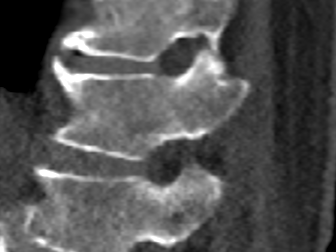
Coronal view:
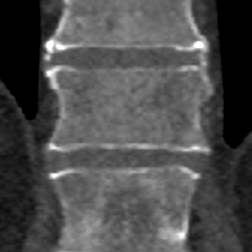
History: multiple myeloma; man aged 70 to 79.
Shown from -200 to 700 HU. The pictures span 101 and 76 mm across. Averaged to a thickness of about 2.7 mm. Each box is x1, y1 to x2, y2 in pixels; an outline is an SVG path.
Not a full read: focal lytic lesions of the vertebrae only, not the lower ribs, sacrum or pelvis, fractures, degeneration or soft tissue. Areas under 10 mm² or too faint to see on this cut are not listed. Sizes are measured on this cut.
Spine CT, one level in sagittal and coronal reformats, standard (polyenergetic) image; low-dose, no contrast.
Region: thoracic and lumbar spine.
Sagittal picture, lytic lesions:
8 x 4 mm lytic lesion, at x1=128 y1=123 x2=152 y2=135.
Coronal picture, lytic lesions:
- 6 x 4 mm lytic lesion, at x1=172 y1=114 x2=188 y2=130.
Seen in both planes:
Sagittal x1=128 y1=123 x2=152 y2=135 matches coronal x1=172 y1=114 x2=188 y2=130; AP 7 mm, transverse 5 mm, craniocaudal 5 mm.